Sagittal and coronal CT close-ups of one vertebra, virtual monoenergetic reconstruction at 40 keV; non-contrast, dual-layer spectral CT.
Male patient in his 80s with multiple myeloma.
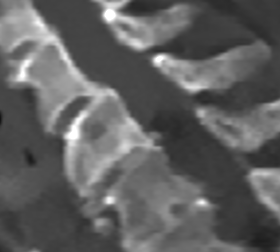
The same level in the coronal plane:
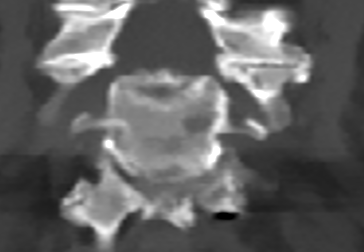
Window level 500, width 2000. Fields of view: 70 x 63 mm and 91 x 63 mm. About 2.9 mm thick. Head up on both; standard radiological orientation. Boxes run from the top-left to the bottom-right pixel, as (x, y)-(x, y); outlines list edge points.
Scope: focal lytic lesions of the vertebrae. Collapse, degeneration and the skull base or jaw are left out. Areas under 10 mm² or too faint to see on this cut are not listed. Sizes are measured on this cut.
Cervical spine.
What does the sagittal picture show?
Osteolytic lesion, 5 x 4 mm, at (84, 123)-(105, 140).
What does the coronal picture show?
Osteolytic lesion, 8 x 4 mm, outline (205, 112) (210, 112) (211, 116) (202, 130) (191, 132) (182, 124) (187, 118).
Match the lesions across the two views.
The lesion at (84, 123)-(105, 140) (sagittal) is the one at (182, 112)-(211, 132) (coronal).